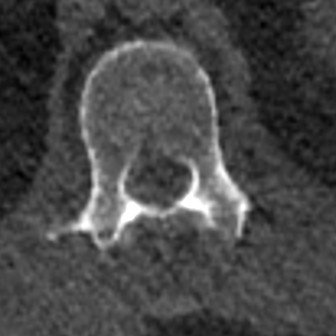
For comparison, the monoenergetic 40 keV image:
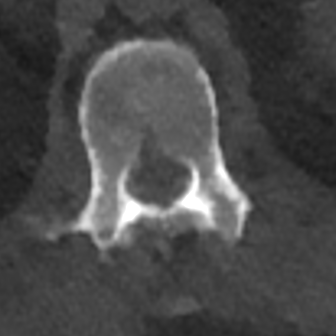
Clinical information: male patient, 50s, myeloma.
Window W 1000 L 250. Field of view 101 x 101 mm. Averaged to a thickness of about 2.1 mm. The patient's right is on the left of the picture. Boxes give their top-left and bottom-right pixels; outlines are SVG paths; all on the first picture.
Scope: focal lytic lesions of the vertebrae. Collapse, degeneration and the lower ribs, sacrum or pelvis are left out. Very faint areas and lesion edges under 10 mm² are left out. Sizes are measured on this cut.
First image: axial CT of the spine, zoomed in, conventional image; low-dose, no contrast.
The slice lies in the lumbar spine.
The vertebra's cross-section is at x1=47 y1=42 x2=250 y2=249.
Lesions:
No lytic lesion is recorded on this cut.